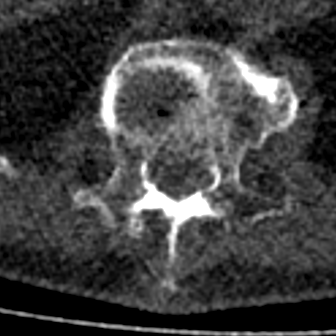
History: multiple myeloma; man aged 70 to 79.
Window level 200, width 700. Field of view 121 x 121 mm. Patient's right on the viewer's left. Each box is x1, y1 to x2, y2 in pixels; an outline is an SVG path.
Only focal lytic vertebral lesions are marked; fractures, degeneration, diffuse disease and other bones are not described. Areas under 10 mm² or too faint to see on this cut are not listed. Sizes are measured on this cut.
Axial CT of the spine, zoomed in, conventional reconstruction; low-dose, no contrast.
The slice lies in the lumbar spine.
Vertebra: x1=74 y1=40 x2=298 y2=287.
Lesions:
[{"label": "osteolytic lesion", "size": "11 by 4 mm", "location": "x1=192 y1=48 x2=219 y2=61"},
{"label": "osteolytic lesion", "size": "20 by 11 mm", "location": "outline M247 94L257 98V106L248 110L247 115L254 119L260 128V136L256 142L246 137L234 149L229 139V133L234 127L237 114L245 108L242 98Z"}]